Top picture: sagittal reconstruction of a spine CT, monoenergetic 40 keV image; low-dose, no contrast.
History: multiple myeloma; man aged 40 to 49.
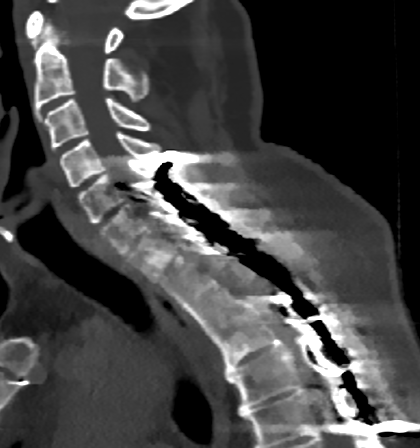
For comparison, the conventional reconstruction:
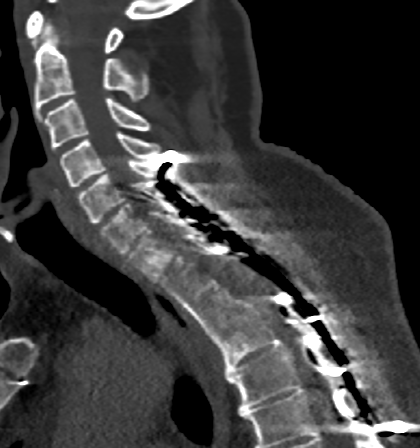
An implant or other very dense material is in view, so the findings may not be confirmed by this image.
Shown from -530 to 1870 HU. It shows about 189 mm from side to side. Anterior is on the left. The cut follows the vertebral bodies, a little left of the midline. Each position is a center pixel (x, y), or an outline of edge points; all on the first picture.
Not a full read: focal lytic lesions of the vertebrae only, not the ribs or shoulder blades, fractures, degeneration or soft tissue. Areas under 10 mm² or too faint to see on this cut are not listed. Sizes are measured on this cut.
The image shows C1 to T6.
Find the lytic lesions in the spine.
| Label | Size on this cut | Position |
|---|---|---|
| focal lytic lesion | 0.7 x 0.4 cm | center (110, 192) |
| focal lytic lesion | 0.6 x 0.4 cm | center (249, 381) |